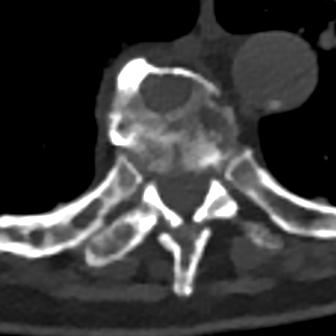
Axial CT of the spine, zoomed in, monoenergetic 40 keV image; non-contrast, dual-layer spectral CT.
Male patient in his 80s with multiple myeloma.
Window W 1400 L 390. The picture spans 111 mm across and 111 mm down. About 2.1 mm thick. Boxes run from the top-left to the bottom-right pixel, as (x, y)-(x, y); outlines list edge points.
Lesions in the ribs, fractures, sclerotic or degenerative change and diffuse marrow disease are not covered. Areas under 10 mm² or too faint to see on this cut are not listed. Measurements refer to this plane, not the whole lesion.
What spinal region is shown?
The slice lies in the thoracic spine.
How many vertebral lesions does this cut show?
Two lytic lesions.
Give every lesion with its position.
Lytic lesion, 18 x 13 mm, at (139, 74)-(194, 113).
Lytic lesion, 9 x 6 mm, at (198, 107)-(223, 129).